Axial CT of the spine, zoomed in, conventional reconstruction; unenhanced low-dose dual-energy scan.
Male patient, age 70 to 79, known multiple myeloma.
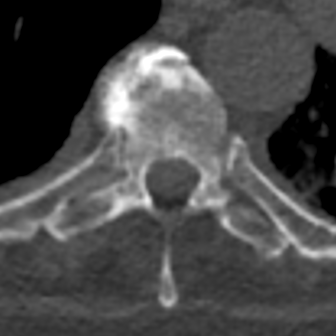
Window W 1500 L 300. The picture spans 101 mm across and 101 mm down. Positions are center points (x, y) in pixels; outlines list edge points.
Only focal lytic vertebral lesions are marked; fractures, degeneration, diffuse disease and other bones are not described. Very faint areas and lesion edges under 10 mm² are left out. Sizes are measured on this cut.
The slice lies in the thoracic spine.
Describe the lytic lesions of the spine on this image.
No lytic lesion is recorded on this cut.